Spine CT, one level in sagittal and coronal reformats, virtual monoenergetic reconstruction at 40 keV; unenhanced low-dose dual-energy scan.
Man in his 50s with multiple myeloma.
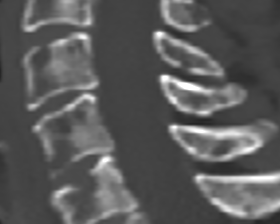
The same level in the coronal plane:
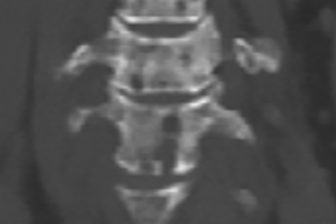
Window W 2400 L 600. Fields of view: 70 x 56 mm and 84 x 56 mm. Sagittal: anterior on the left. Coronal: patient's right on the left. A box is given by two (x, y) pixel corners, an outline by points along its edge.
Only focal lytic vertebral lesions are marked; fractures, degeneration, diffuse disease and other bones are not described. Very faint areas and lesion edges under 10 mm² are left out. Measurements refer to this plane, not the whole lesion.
The pictures show the cervical spine.
Centered on C5. Also in view: C3, C4, C6 and C7.
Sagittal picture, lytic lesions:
- Partly shown lytic lesion, at (29, 0)-(51, 21).
- 13 by 5 mm lytic lesion, at (32, 44)-(54, 96).
- 17 by 8 mm lytic lesion, outline (76, 109) (82, 111) (82, 120) (71, 120) (67, 136) (73, 151) (67, 163) (54, 170) (52, 158) (55, 151) (52, 144) (56, 137) (49, 124) (53, 119).
- 12 by 7 mm lytic lesion, at (66, 176)-(95, 221).
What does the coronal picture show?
14 by 6 mm lytic lesion, at (155, 114)-(181, 167).
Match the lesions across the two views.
The lesion at (49, 109)-(82, 170) (sagittal) is the one at (155, 114)-(181, 167) (coronal): 8 mm front to back, 7 mm side to side, 15 mm tall.